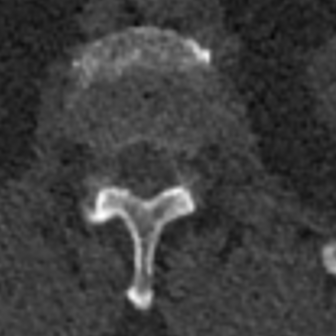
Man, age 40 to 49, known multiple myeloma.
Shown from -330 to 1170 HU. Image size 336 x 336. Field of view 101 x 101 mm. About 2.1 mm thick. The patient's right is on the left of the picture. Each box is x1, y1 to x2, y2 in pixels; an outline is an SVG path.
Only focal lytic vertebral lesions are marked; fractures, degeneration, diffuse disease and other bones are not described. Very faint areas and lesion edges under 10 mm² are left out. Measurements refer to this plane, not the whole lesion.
Axial CT of the spine, zoomed in, conventional reconstruction; non-contrast, dual-layer spectral CT.
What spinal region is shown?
Region: lumbar spine.
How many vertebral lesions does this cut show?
No focal lytic lesion is marked on this image.